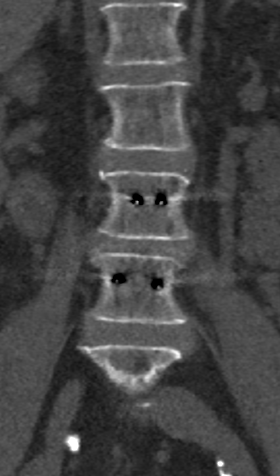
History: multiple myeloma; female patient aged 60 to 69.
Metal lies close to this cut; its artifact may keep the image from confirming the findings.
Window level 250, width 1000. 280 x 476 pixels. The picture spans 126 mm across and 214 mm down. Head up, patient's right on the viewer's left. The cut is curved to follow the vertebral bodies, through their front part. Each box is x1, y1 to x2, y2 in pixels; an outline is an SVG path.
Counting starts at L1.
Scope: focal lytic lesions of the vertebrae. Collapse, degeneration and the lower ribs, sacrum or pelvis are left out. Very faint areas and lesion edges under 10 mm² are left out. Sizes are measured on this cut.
Spine CT, coronal reformat, conventional reconstruction; low-dose, no contrast.
The image shows L1 to L5.
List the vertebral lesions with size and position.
1.0 x 0.4 cm osteolytic lesion, at x1=147 y1=99 x2=160 y2=120. Osteolytic lesion, 1.0 x 0.7 cm, at x1=129 y1=357 x2=148 y2=373.
In all, two osteolytic lesions on this image.